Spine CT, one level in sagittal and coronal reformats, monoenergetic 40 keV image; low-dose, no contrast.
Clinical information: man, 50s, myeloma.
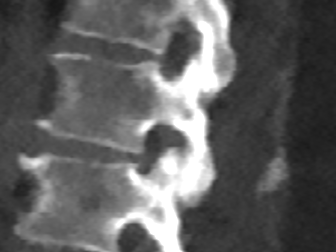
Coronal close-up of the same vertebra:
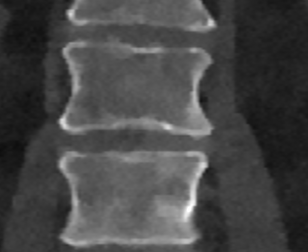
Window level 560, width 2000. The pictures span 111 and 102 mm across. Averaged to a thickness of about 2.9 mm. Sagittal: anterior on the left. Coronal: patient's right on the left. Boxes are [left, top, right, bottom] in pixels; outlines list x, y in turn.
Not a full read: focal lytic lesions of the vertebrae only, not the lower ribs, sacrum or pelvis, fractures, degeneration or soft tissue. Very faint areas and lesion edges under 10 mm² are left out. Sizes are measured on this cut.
Thoracic and lumbar spine.
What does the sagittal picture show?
Osteolytic lesion, 6 mm, at [81, 194, 99, 210].
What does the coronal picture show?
No lytic lesion was outlined on this cut.